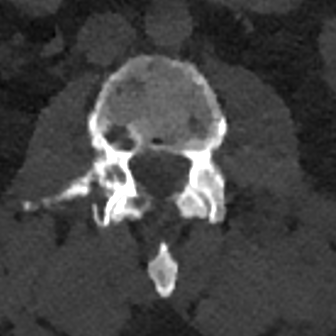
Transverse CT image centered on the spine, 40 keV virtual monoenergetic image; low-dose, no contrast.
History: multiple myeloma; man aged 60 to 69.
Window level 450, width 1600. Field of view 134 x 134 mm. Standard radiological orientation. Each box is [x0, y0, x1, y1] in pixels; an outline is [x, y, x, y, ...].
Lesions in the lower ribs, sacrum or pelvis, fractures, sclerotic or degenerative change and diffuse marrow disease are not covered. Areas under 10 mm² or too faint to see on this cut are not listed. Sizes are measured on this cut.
The slice lies in the lumbar spine.
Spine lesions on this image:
1.2 x 0.8 cm osteolytic lesion, in 2 parts (size of the first), [107, 126, 132, 149] and [92, 182, 106, 217].
0.9 x 0.6 cm osteolytic lesion, at [187, 116, 206, 136].